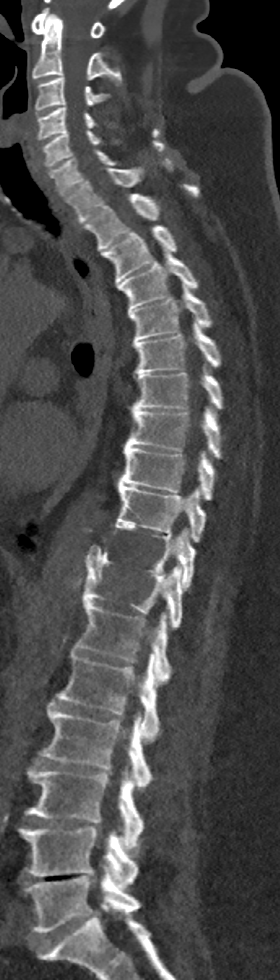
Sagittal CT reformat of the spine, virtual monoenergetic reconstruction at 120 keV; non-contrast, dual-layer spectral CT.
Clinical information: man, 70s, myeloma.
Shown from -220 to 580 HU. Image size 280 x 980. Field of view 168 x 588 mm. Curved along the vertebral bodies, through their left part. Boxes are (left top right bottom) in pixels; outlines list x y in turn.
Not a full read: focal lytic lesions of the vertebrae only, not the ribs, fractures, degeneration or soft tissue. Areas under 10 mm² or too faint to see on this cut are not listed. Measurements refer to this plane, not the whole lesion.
The image shows C1 to L5.
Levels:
C1: (31 9 104 37); C2: (32 12 121 84); C3: (35 78 109 109); C4: (37 108 93 139); C5: (44 131 119 166); C6: (50 151 114 194); C7: (66 160 171 222); T1: (85 184 199 249); T2: (102 226 176 284); T3: (117 250 196 310); T4: (129 284 210 341); T5: (135 322 220 372); T6: (133 365 222 409); T7: (125 407 220 456); T8: (120 448 214 500); T9: (117 484 205 542); T10: (96 528 195 604); T11: (84 547 182 628); T12: (75 599 171 681); L1: (57 651 158 740); L2: (41 711 150 786); L3: (26 771 142 847); L4: (19 827 137 888); L5: (26 873 139 931)
Findings:
10 mm focal osteolytic lesion, at (159 381 170 395). Focal osteolytic lesion, 45 mm, outline (122 531 163 540 161 555 145 562 150 568 143 575 152 587 139 591 138 604 119 599 122 594 120 589 112 585 110 578 102 575 103 568 113 563 109 559 109 548). 6 mm focal osteolytic lesion, at (62 784 71 788).
In all, three focal osteolytic lesions on this image. The largest measures 45 mm.